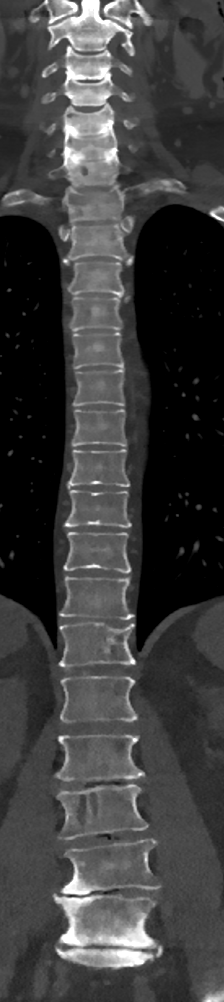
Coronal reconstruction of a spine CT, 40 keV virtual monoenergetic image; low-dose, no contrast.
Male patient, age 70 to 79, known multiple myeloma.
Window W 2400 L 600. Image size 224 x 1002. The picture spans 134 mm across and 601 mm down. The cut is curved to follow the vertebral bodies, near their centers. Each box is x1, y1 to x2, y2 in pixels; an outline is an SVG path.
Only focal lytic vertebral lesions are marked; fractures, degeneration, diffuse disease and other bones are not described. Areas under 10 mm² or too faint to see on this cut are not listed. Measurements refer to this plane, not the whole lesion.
Levels shown: C1 to L5.
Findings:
0.4 x 0.3 cm focal osteolytic lesion, at x1=117 y1=634 x2=121 y2=639. 0.6 x 0.5 cm focal osteolytic lesion, at x1=116 y1=742 x2=124 y2=750. Focal osteolytic lesion, 1.8 x 0.5 cm, at x1=77 y1=795 x2=85 y2=824.
In all, three focal osteolytic lesions on this image. Largest: 1.8 x 0.5 cm.